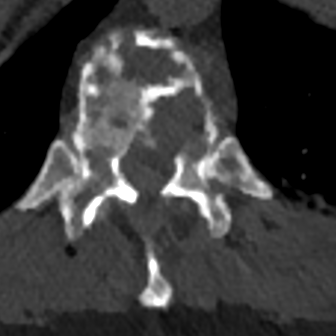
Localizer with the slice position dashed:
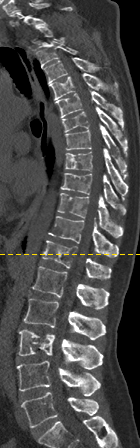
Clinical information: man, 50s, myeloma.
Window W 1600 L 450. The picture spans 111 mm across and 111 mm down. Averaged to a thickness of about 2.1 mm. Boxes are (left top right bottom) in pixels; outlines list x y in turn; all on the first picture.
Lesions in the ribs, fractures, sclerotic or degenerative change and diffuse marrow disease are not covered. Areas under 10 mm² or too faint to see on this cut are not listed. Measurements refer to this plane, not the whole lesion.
Top picture: transverse CT image centered on the spine, monoenergetic 40 keV image; non-contrast, dual-layer spectral CT.
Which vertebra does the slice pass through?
The slice cuts parts of T11 and T12.
Vertebra: (59 31 230 239).
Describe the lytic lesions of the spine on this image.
- Focal lytic lesion, 6 x 5 mm, seen as 2 separate areas, of which the first was measured, (96 66 111 83) and (86 96 108 106).
- Focal lytic lesion, 7 x 5 mm, at (110 111 126 128).
- Focal lytic lesion, 23 x 14 mm, at (118 37 185 83).
- Focal lytic lesion, 24 x 18 mm, outline (188 87 200 97 203 106 206 150 196 157 189 155 188 143 183 144 181 151 167 151 151 135 151 121 157 111 154 103 161 96 175 96).